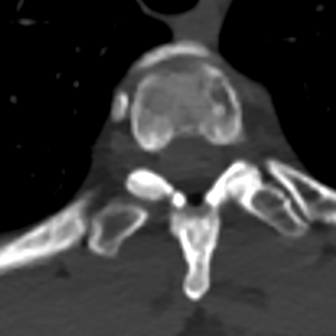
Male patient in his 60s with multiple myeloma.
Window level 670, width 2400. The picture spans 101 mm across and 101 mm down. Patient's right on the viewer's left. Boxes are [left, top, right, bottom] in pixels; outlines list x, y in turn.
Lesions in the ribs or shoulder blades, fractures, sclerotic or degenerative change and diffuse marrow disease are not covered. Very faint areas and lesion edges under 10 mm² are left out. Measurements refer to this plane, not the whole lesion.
Spine CT, axial close-up, monoenergetic 40 keV image; low-dose, no contrast.
Thoracic spine.
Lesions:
0.9 x 0.4 cm osteolytic lesion, at [212, 87, 231, 114].
Total: one osteolytic lesion.